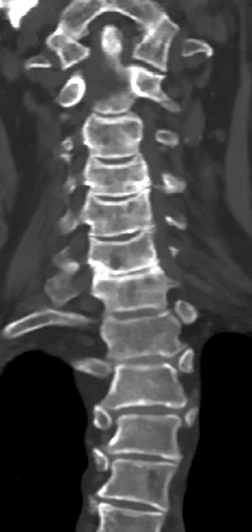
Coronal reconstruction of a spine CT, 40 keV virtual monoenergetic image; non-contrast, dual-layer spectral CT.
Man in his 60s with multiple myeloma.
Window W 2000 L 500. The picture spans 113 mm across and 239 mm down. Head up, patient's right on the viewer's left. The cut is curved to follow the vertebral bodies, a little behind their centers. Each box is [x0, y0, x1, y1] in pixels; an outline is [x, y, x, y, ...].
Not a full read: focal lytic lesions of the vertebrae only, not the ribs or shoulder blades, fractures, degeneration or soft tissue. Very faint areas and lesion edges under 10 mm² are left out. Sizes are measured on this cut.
Vertebrae in view: C1 to T5.
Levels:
C1: [25, 15, 213, 70]; C2: [56, 25, 177, 113]; C3: [60, 113, 177, 157]; C4: [62, 154, 183, 196]; C5: [60, 185, 185, 236]; C6: [53, 231, 176, 274]; C7: [45, 266, 175, 311]; T1: [101, 312, 182, 359]; T2: [103, 363, 186, 409]; T3: [105, 414, 180, 460]; T4: [97, 458, 176, 509]; T5: [96, 503, 163, 531]
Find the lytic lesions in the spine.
6 mm lytic lesion, at [110, 255, 122, 267]. Lytic lesion, 13 mm, at [147, 470, 161, 497].
In all, two lytic lesions on this image. The largest measures 13 mm.